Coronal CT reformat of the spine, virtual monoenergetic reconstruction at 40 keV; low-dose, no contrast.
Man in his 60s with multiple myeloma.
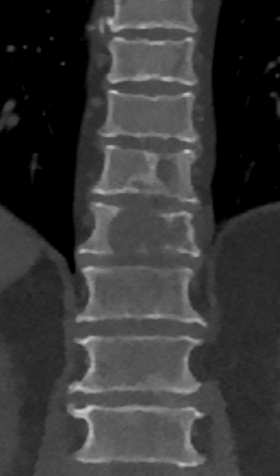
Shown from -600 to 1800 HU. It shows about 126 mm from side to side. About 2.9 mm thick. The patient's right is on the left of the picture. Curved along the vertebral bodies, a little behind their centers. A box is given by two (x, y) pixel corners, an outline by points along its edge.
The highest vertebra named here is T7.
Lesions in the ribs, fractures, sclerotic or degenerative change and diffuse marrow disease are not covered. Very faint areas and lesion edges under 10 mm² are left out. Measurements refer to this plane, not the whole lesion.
Vertebrae in view: T7 to L2.
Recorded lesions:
Focal lytic lesion, 1.3 x 0.4 cm, at (172, 49)-(183, 76).
Focal lytic lesion, 1.5 x 0.8 cm, at (158, 157)-(174, 188).
Focal lytic lesion, 3.6 x 1.9 cm, outline (127, 209) (155, 214) (168, 224) (169, 229) (174, 227) (175, 218) (182, 217) (185, 226) (183, 240) (155, 248) (147, 248) (142, 242) (134, 250) (115, 251) (106, 236) (108, 225) (119, 212).
Focal lytic lesion, 1.7 x 0.9 cm, outline (162, 421) (178, 422) (177, 426) (171, 427) (179, 428) (183, 433) (174, 439) (166, 440) (161, 431) (147, 429) (150, 427) (157, 427) (160, 429) (162, 427).